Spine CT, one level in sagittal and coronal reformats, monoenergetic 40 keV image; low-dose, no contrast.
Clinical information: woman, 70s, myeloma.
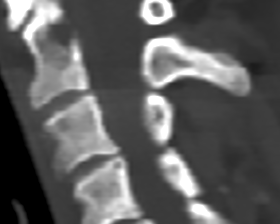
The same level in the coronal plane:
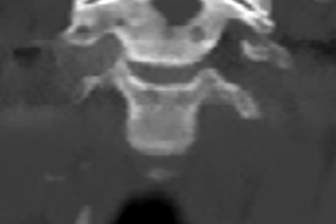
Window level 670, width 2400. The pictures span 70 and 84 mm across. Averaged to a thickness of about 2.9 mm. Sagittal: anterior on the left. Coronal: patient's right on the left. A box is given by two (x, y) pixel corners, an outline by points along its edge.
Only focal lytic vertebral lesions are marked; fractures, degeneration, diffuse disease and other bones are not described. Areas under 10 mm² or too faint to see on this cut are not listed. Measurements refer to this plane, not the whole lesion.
The pictures show the cervical spine.
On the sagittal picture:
Focal lytic lesion, 7 x 6 mm, at (47, 21)-(73, 45).
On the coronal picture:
Focal lytic lesion, partly visible, at (151, 0)-(200, 25).